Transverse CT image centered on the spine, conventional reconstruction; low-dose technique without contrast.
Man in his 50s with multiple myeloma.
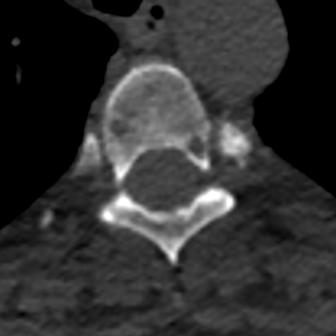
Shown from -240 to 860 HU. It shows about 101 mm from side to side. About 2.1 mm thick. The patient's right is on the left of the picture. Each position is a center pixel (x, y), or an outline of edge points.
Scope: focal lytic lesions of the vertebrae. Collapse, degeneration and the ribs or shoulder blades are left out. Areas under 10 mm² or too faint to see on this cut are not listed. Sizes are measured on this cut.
Thoracic spine.
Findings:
[{"label": "lytic lesion", "size": "5 x 5 mm", "location": "in 2 parts (size of the first), center (119, 127) and center (149, 90)"},
{"label": "lytic lesion", "size": "5 x 5 mm", "location": "center (195, 144)"}]